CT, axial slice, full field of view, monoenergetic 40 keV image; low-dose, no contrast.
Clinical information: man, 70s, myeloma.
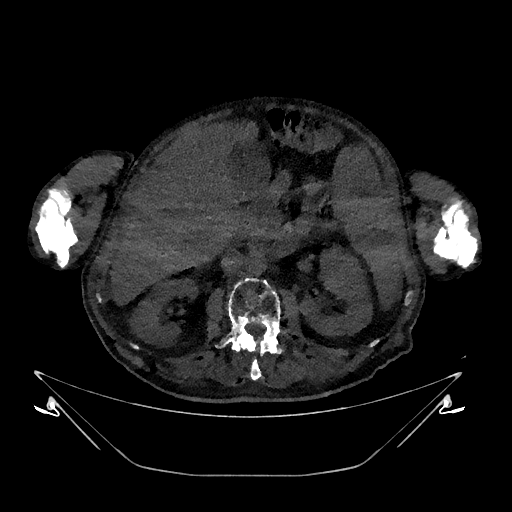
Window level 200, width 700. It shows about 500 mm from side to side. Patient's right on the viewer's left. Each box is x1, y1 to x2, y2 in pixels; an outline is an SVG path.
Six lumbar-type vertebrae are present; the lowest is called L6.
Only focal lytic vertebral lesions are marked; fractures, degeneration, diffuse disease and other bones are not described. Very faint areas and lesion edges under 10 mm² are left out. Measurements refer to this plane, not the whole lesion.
The slice lies in the lumbar spine.
The vertebra's cross-section is at x1=215 y1=279 x2=281 y2=353.
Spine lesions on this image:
- 9 x 6 mm focal lytic lesion, at x1=256 y1=286 x2=262 y2=294.
- 21 x 14 mm focal lytic lesion, at x1=262 y1=296 x2=276 y2=316.